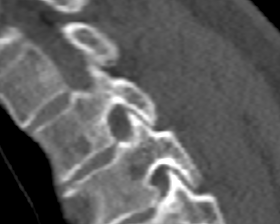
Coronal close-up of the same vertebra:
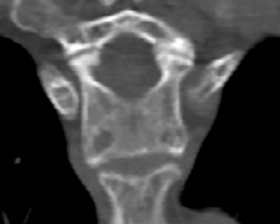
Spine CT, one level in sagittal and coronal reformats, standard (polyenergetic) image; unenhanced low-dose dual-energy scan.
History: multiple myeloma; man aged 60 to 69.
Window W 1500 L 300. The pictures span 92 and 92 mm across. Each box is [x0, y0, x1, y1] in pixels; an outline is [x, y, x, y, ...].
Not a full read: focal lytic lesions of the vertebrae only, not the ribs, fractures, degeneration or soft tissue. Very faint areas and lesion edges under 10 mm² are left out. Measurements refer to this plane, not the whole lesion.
Region: thoracic spine.
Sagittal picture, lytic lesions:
6 mm lytic lesion, at [75, 137, 88, 154].
7 mm lytic lesion, at [128, 164, 147, 179].
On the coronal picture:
- 7 mm lytic lesion, at [93, 131, 113, 149].
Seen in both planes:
The lesion at [75, 137, 88, 154] (sagittal) is the one at [93, 131, 113, 149] (coronal).